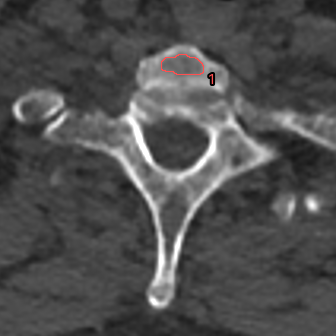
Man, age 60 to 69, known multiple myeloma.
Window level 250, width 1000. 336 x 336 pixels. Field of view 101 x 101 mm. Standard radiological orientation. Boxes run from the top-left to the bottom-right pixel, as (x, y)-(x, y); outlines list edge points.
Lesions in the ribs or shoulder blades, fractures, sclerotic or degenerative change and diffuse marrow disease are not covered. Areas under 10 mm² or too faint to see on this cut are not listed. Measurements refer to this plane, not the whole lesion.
Spine CT, axial close-up, conventional image; low-dose technique without contrast.
Cervical and thoracic spine.
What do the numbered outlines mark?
1. Lytic lesion, 1.2 x 0.6 cm, at (162, 55)-(202, 73); about 160 HU inside.